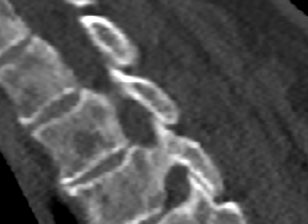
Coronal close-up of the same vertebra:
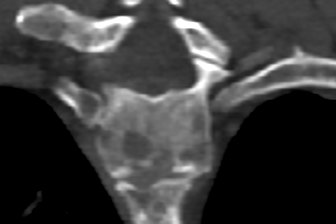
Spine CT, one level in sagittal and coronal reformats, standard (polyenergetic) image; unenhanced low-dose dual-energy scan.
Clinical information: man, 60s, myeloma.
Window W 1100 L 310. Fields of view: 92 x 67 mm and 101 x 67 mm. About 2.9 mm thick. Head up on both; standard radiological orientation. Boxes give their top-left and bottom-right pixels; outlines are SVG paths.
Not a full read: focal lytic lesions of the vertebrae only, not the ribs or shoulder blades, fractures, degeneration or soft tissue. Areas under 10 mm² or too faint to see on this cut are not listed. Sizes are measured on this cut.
The pictures show the cervical and thoracic spine.
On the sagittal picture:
- Focal osteolytic lesion, 10 mm, at x1=20 y1=86 x2=37 y2=117.
- Focal osteolytic lesion, 10 mm, at x1=73 y1=130 x2=104 y2=157.
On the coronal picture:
- Focal osteolytic lesion, 11 mm, seen as 2 separate areas, of which the first was measured, x1=124 y1=130 x2=151 y2=165 and x1=101 y1=130 x2=110 y2=146.
- Focal osteolytic lesion, 10 mm, at x1=182 y1=142 x2=211 y2=159.
- Focal osteolytic lesion, 5 mm, at x1=194 y1=114 x2=204 y2=129.
- Focal osteolytic lesion, 8 mm, at x1=129 y1=182 x2=150 y2=205.